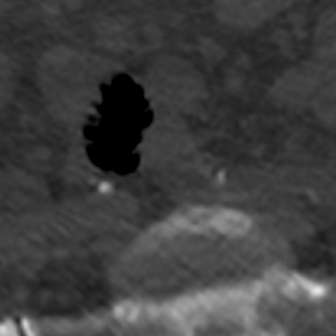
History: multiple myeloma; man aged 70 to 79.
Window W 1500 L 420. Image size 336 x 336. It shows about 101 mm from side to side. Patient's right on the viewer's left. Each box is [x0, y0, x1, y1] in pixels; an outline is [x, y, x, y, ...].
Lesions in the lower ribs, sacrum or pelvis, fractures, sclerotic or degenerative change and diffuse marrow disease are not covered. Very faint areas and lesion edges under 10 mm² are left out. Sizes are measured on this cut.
Transverse CT image centered on the spine, standard (polyenergetic) image; low-dose technique without contrast.
Region: lumbar spine.
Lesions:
No lytic lesion is recorded on this cut.